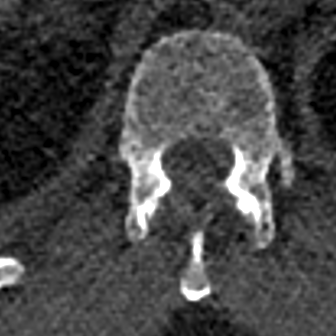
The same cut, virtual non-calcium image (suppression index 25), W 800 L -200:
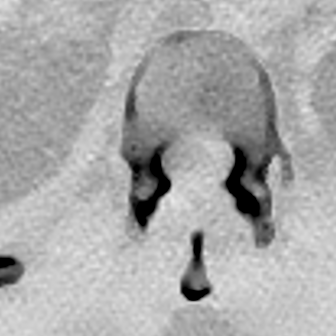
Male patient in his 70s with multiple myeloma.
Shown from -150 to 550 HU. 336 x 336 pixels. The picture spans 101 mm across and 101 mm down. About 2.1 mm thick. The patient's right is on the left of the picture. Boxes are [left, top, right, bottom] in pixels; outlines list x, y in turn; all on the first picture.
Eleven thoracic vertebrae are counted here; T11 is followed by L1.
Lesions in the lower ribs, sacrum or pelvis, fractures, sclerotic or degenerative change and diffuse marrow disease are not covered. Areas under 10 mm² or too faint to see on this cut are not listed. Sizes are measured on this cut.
Top picture: axial CT slice, enlarged on the vertebra, conventional image; unenhanced low-dose dual-energy scan.
Thoracic and lumbar spine.
Vertebra: [122, 30, 280, 247].
Findings:
No focal lytic lesion is marked on this image.